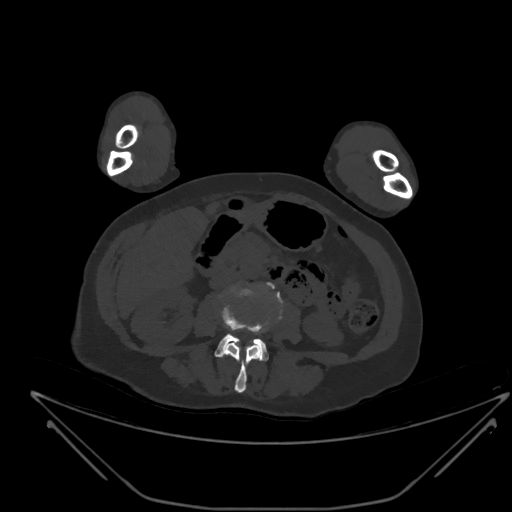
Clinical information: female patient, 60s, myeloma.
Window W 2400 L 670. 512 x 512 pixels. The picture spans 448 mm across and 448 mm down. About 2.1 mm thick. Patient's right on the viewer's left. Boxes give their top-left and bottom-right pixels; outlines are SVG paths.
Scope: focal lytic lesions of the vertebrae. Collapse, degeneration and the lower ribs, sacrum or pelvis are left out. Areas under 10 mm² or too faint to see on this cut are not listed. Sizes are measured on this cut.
Transverse CT image of the body, virtual monoenergetic reconstruction at 40 keV; non-contrast, dual-layer spectral CT.
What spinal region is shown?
Region: lumbar spine.
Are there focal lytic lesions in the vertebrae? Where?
No focal lytic lesion is marked on this image.